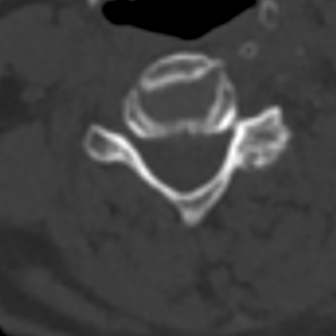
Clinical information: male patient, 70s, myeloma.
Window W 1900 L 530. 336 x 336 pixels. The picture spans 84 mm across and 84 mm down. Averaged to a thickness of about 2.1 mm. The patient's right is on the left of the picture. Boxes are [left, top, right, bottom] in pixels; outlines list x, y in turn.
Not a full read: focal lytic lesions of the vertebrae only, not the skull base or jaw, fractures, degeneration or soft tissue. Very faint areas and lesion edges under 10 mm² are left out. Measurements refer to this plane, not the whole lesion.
Spine CT, axial close-up, conventional reconstruction; low-dose technique without contrast.
The slice lies in the cervical spine.
Vertebra: [83, 75, 289, 222].
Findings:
No lytic lesion is recorded on this cut.